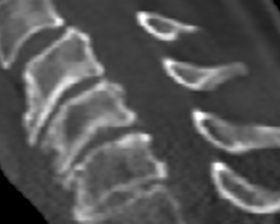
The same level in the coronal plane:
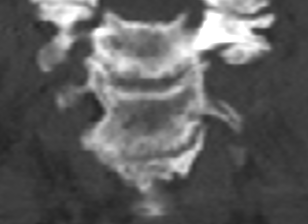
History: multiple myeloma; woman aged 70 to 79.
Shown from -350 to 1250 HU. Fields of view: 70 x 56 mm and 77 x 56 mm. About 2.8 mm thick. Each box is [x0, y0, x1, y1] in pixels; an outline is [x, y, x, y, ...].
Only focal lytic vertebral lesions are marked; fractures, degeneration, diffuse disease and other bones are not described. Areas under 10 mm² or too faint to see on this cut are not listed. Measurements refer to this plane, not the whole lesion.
Sagittal and coronal CT close-ups of one vertebra, conventional reconstruction; low-dose, no contrast.
The pictures show the cervical spine.
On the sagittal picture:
| Label | Size on this cut | Position |
|---|---|---|
| focal osteolytic lesion | 0.7 x 0.4 cm | [67, 111, 81, 138] |
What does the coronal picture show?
| Finding | Size | Location |
|---|---|---|
| focal osteolytic lesion | 1.5 x 0.6 cm | outline [176, 99, 180, 101, 179, 108, 169, 112, 158, 127, 150, 128, 145, 121, 126, 124, 142, 109, 167, 105] |
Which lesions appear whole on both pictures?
The lesion at [67, 111, 81, 138] (sagittal) is the one at [126, 99, 180, 128] (coronal): 4 mm front to back, 14 mm side to side, 7 mm tall.